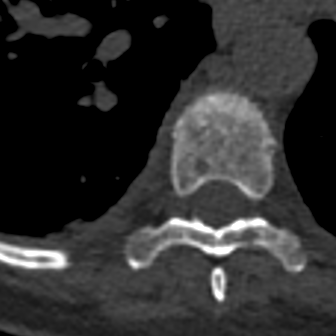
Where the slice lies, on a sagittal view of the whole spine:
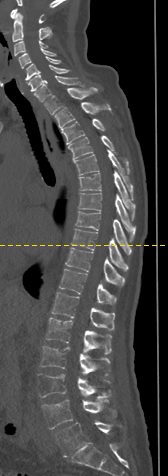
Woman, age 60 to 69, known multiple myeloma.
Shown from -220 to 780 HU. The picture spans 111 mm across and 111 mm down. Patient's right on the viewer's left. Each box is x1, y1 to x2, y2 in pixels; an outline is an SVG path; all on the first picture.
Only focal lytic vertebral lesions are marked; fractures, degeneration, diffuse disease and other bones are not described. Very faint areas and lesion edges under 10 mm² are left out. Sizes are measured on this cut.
Top picture: transverse CT image centered on the spine, conventional reconstruction; unenhanced low-dose dual-energy scan.
Levels in the slice: T8 and T9.
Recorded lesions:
- 5 x 4 mm lytic lesion, at x1=194 y1=159 x2=208 y2=173.